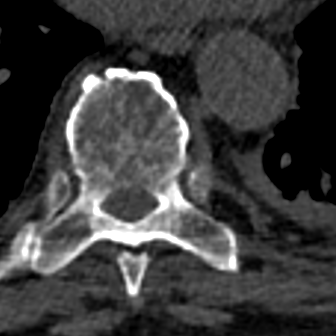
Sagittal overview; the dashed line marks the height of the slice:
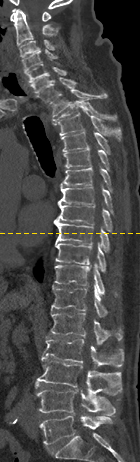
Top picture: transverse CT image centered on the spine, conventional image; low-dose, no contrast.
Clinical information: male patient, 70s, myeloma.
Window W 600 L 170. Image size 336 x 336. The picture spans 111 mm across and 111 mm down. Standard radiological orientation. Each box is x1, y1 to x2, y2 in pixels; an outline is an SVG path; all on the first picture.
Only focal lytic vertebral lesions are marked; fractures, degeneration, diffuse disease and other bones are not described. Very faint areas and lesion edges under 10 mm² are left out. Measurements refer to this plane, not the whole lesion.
Levels in the slice: T8 and T9.
The vertebra's cross-section is at x1=32 y1=69 x2=235 y2=272.
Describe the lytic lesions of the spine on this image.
9 x 7 mm osteolytic lesion, at x1=126 y1=81 x2=149 y2=103; attenuation near 20 HU.
Total: one osteolytic lesion.